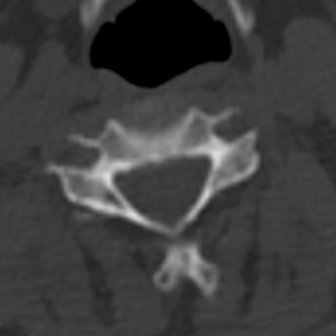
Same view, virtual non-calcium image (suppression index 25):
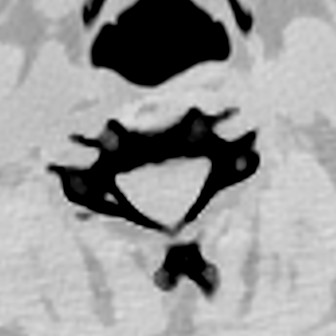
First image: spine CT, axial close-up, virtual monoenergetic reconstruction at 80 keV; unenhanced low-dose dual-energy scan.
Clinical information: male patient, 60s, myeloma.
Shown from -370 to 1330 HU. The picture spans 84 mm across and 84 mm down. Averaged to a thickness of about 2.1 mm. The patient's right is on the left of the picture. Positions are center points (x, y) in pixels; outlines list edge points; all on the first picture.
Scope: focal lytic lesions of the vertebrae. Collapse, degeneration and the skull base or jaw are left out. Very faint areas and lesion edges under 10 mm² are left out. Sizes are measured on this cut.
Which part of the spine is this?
The slice lies in the cervical spine.
Levels in the slice: C3 and C4.
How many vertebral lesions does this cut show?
No lytic lesion was outlined on this cut.